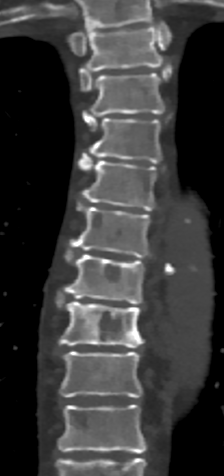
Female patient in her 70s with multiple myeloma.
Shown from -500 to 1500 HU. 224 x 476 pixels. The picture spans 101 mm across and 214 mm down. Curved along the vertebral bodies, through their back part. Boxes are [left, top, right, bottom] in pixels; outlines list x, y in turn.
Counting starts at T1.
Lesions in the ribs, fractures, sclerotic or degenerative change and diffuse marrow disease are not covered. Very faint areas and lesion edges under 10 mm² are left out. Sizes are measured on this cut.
Coronal CT reformat of the spine, virtual monoenergetic reconstruction at 40 keV; non-contrast, dual-layer spectral CT.
Vertebrae in view: T1 to T11.
Vertebrae:
T1: [76, 0, 151, 29]
T2: [87, 28, 162, 70]
T3: [91, 74, 165, 115]
T4: [90, 118, 162, 162]
T5: [83, 161, 155, 210]
T6: [72, 208, 149, 257]
T7: [65, 256, 142, 304]
T8: [59, 302, 142, 346]
T9: [59, 352, 141, 396]
T10: [57, 405, 145, 452]
T11: [55, 458, 145, 475]
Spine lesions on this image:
[{"label": "osteolytic lesion", "size": "7 mm", "location": "[91, 213, 101, 227]"},
{"label": "osteolytic lesion", "size": "9 mm", "location": "[104, 264, 119, 282]"},
{"label": "osteolytic lesion", "size": "13 mm", "location": "[100, 312, 123, 339]"},
{"label": "osteolytic lesion", "size": "9 mm", "location": "[72, 412, 87, 426]"}]